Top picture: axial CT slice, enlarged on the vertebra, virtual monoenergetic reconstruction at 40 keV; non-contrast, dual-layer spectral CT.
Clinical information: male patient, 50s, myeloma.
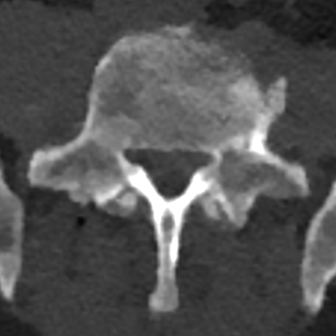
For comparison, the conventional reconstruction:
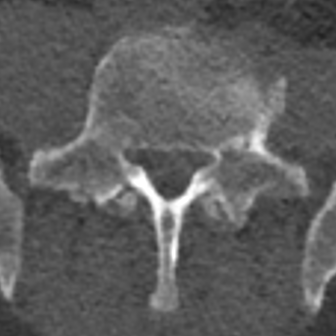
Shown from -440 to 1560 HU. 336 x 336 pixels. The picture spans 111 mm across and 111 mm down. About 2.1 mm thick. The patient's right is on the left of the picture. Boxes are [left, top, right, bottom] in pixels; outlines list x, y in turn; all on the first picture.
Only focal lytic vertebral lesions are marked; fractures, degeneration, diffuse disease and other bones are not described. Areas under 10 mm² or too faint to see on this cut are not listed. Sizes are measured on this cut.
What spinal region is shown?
The slice lies in the lumbar spine.
Levels in the slice: L4 and L5.
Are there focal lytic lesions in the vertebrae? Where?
No lytic lesion is recorded on this cut.